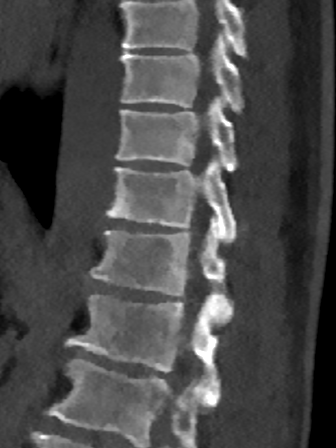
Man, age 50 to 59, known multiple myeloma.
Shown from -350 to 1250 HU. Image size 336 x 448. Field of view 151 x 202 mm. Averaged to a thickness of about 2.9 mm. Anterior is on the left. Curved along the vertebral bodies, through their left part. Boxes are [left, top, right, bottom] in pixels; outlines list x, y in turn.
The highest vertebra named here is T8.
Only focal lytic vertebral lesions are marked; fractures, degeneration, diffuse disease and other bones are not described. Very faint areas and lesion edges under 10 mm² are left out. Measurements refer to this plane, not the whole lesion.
Spine CT, sagittal reformat, 40 keV virtual monoenergetic image; low-dose, no contrast.
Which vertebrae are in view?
Vertebrae in view: T8 to L3.
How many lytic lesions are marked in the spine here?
No focal lytic lesion is marked on this image.